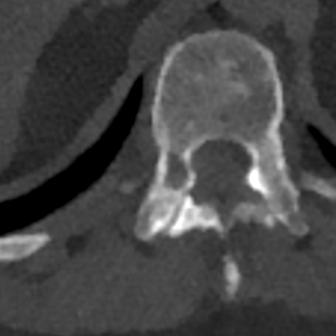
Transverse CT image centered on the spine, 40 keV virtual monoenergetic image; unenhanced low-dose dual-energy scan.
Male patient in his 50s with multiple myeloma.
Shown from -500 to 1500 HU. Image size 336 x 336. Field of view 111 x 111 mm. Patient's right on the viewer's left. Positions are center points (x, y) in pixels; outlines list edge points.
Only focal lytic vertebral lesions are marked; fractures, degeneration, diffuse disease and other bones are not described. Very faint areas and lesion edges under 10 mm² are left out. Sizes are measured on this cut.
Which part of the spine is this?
The slice lies in the thoracic and lumbar spine.
Levels in the slice: T12 and L1.
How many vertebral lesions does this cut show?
Two focal osteolytic lesions.
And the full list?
Focal osteolytic lesion, 10 mm, at center (177, 170).
Focal osteolytic lesion, 14 mm, at center (261, 101).